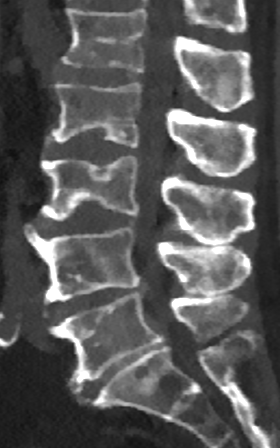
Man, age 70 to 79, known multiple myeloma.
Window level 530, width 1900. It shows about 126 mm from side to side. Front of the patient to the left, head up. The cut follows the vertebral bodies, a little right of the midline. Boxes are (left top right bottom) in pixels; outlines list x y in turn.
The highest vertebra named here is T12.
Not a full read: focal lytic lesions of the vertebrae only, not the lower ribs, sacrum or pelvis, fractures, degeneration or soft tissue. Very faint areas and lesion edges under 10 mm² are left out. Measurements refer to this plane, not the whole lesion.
Sagittal CT reformat of the spine, 40 keV virtual monoenergetic image; low-dose, no contrast.
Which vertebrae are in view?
Levels shown: T12 to L5.
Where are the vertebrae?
T12: (183 0 245 32); L1: (61 9 252 111); L2: (53 83 256 175); L3: (42 157 253 244); L4: (24 226 250 303); L5: (50 293 247 392)
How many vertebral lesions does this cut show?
Two osteolytic lesions.
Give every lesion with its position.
6 by 4 mm osteolytic lesion, at (70 95 80 107).
22 by 15 mm osteolytic lesion, outline (81 249 84 249 88 254 91 259 91 264 97 267 101 272 102 277 106 279 105 281 86 280 79 273 69 273 67 275 69 278 67 282 63 282 59 279 60 266 75 269 80 263 77 260 73 260 72 256 75 250).